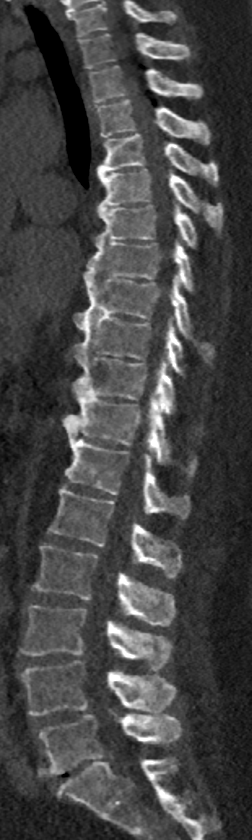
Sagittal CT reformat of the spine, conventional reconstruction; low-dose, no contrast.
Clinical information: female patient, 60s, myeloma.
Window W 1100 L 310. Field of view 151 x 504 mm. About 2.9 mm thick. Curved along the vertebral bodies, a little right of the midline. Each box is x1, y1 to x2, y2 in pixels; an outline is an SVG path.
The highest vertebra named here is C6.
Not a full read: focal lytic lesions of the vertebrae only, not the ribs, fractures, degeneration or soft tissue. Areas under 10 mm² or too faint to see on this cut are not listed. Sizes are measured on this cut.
Levels shown: C6 to L5.
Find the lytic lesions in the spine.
| Label | Size on this cut | Position |
|---|---|---|
| lytic lesion | 7 mm | x1=96 y1=12 x2=102 y2=22 |
| lytic lesion | 5 mm | x1=129 y1=143 x2=136 y2=150 |
| lytic lesion | 21 mm, attenuation near 110 HU | x1=94 y1=254 x2=108 y2=287 |
| lytic lesion | 6 mm | x1=104 y1=294 x2=109 y2=302 |
| lytic lesion | 7 mm | x1=88 y1=347 x2=97 y2=354 |
| lytic lesion | 12 mm, attenuation near 40 HU | x1=90 y1=362 x2=108 y2=381 |
| lytic lesion | 6 mm | x1=169 y1=549 x2=176 y2=557 |
| lytic lesion | 6 mm | x1=46 y1=551 x2=53 y2=559 |